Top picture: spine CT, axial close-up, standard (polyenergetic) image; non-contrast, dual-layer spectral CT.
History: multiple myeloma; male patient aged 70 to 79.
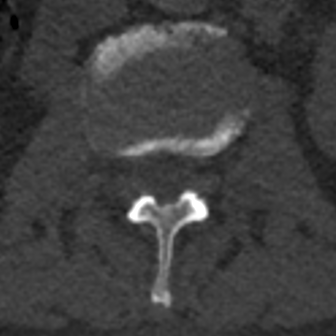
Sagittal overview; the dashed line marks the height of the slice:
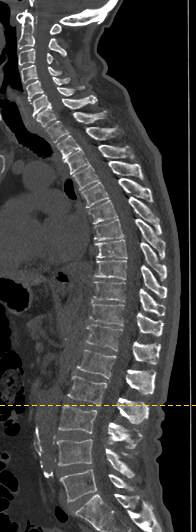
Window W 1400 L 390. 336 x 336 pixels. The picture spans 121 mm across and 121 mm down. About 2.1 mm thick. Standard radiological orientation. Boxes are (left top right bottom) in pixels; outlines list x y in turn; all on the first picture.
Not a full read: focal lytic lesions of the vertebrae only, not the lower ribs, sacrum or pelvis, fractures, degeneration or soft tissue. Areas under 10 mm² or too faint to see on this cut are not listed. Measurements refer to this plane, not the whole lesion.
The slice cuts parts of L2 and L3.
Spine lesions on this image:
No focal lytic lesion is marked on this image.